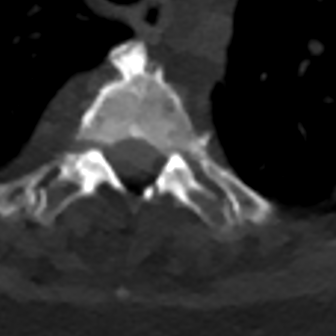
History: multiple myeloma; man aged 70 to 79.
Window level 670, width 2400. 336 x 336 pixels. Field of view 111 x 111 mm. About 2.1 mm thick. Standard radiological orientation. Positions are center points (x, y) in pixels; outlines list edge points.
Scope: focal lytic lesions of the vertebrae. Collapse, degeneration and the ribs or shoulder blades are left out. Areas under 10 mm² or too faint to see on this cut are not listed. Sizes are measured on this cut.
Axial CT of the spine, zoomed in, virtual monoenergetic reconstruction at 40 keV; non-contrast, dual-layer spectral CT.
Thoracic spine.
Levels in the slice: T2 and T3.
Recorded lesions:
No lytic lesion is recorded on this cut.